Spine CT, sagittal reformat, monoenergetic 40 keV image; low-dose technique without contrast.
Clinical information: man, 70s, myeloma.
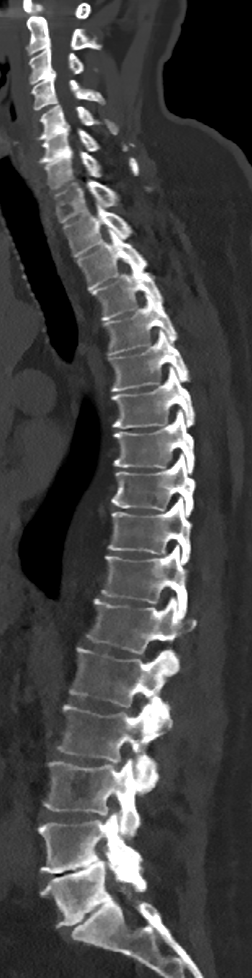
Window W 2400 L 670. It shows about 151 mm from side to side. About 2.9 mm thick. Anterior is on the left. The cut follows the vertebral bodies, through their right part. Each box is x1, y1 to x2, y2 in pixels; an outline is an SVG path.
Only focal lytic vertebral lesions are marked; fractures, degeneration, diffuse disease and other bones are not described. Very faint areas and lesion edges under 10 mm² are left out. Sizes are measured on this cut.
Levels shown: C1 to L5.
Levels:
C1: x1=23 y1=0 x2=89 y2=19
C2: x1=27 y1=16 x2=100 y2=54
C3: x1=28 y1=48 x2=82 y2=84
C4: x1=31 y1=75 x2=103 y2=109
C5: x1=39 y1=105 x2=117 y2=139
C6: x1=40 y1=126 x2=97 y2=162
C7: x1=45 y1=152 x2=138 y2=189
T1: x1=54 y1=180 x2=115 y2=222
T2: x1=63 y1=204 x2=131 y2=256
T3: x1=77 y1=231 x2=146 y2=289
T4: x1=93 y1=265 x2=161 y2=319
T5: x1=104 y1=296 x2=175 y2=354
T6: x1=108 y1=331 x2=188 y2=391
T7: x1=112 y1=368 x2=193 y2=427
T8: x1=114 y1=411 x2=195 y2=471
T9: x1=111 y1=455 x2=195 y2=515
T10: x1=108 y1=498 x2=191 y2=563
T11: x1=101 y1=546 x2=187 y2=618
T12: x1=87 y1=598 x2=196 y2=675
L1: x1=70 y1=648 x2=178 y2=722
L2: x1=58 y1=704 x2=170 y2=792
L3: x1=44 y1=759 x2=139 y2=836
L4: x1=38 y1=814 x2=141 y2=872
L5: x1=41 y1=854 x2=146 y2=925
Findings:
Osteolytic lesion, 7 x 6 mm, at x1=61 y1=205 x2=72 y2=214. Osteolytic lesion, 18 x 11 mm, at x1=71 y1=773 x2=89 y2=799.
In all, two osteolytic lesions on this image. Largest: 18 x 11 mm.